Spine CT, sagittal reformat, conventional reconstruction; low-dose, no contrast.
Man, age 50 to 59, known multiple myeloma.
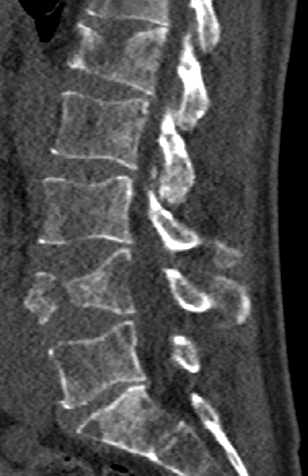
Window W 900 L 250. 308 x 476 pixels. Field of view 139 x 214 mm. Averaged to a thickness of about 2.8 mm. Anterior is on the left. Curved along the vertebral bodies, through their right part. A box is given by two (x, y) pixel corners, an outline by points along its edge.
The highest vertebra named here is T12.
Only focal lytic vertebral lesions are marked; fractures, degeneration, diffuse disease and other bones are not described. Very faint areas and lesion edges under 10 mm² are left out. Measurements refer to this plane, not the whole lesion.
Vertebrae in view: T12 to L5.
Levels:
T12: (86, 0)-(220, 51)
L1: (69, 24)-(209, 129)
L2: (51, 92)-(194, 203)
L3: (39, 171)-(239, 267)
L4: (24, 250)-(249, 322)
L5: (47, 321)-(200, 408)
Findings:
Focal osteolytic lesion, partly visible, at (113, 0)-(120, 7).
Focal osteolytic lesion, 20 mm, at (86, 41)-(124, 65).
Focal osteolytic lesion, 10 mm, at (80, 116)-(97, 132).
Focal osteolytic lesion, 22 mm, outline (62, 203) (70, 203) (71, 210) (76, 213) (80, 210) (80, 207) (82, 207) (89, 215) (102, 217) (106, 221) (98, 223) (90, 234) (80, 234) (76, 235) (73, 239) (66, 239) (61, 234) (59, 228) (59, 225) (63, 223) (67, 217) (59, 208).
Focal osteolytic lesion, 13 mm, at (43, 280)-(70, 304).
Focal osteolytic lesion, 20 mm, at (104, 255)-(130, 298).
Focal osteolytic lesion, 12 mm, at (57, 346)-(72, 371).
Focal osteolytic lesion, 10 mm, seen as 2 separate areas, of which the first was measured, (107, 336)-(120, 355) and (123, 326)-(130, 341).